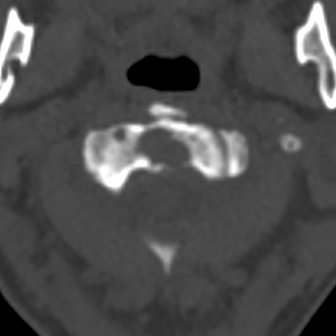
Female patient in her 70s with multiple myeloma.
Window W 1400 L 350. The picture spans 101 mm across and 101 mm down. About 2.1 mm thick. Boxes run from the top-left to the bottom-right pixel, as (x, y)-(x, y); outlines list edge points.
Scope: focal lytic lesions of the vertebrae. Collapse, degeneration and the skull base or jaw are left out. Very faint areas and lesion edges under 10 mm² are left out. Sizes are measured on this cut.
Axial CT slice, enlarged on the vertebra, standard (polyenergetic) image; low-dose technique without contrast.
Levels in the slice: C1 and C2.
Findings:
Osteolytic lesion, 16 x 10 mm, at (138, 128)-(189, 166).
In all, one osteolytic lesion on this image.